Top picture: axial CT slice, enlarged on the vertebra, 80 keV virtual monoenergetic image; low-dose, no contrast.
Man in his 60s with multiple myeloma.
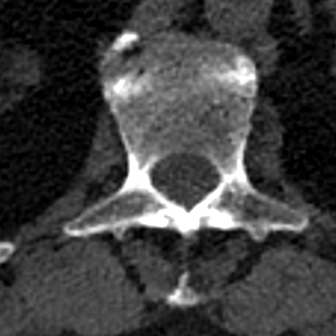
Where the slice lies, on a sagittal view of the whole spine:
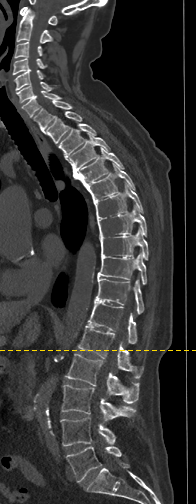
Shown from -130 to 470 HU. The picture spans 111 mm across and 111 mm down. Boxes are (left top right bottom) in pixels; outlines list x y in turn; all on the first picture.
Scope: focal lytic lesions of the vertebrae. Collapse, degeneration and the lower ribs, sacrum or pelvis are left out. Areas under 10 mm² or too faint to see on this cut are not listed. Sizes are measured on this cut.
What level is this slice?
The slice cuts parts of T12 and L1.
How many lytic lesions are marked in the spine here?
One focal osteolytic lesion.
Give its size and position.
- 27 by 20 mm focal osteolytic lesion, in 2 parts (size of the first), outline (204 94 207 96 204 107 208 111 212 104 225 105 224 115 221 112 219 114 225 123 224 145 216 148 206 144 206 149 200 155 176 152 167 137 172 131 172 114 166 116 165 128 149 132 150 127 157 125 158 116 168 103 173 101 180 114 183 111 182 104 194 95 192 109 198 122) and outline (133 97 142 99 142 107 145 111 145 121 138 125 134 110 129 108 124 111 122 109).